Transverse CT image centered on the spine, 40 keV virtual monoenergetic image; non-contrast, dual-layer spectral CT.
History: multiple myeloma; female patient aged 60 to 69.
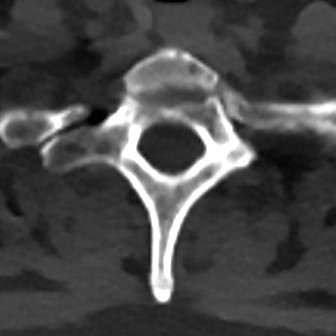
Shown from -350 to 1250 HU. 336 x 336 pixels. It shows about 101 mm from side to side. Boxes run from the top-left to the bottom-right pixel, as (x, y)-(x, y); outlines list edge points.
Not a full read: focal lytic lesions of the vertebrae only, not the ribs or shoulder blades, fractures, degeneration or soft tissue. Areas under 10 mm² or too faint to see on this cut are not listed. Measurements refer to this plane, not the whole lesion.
Region: cervical and thoracic spine.
Vertebra: (41, 98)-(256, 300).
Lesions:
No focal lytic lesion is marked on this image.